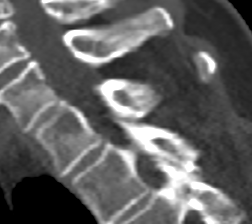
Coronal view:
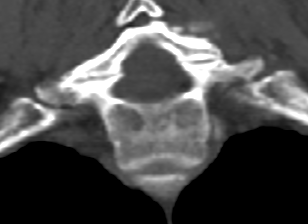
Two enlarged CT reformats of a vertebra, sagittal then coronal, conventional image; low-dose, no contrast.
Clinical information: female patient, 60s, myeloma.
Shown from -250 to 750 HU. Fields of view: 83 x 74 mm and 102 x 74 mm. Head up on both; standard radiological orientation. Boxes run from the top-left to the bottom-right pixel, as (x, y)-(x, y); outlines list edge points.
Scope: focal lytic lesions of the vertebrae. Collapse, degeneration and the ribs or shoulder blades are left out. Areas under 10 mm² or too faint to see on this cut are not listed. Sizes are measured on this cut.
Cervical and thoracic spine.
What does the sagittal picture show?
6 x 3 mm focal lytic lesion, at (22, 112)-(32, 126).
8 x 6 mm focal lytic lesion, at (57, 114)-(80, 133).
6 x 3 mm focal lytic lesion, at (84, 182)-(98, 194).
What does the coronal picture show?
- 8 x 5 mm focal lytic lesion, at (120, 110)-(143, 130).
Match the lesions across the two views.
The lesion at (57, 114)-(80, 133) (sagittal) is the one at (120, 110)-(143, 130) (coronal).